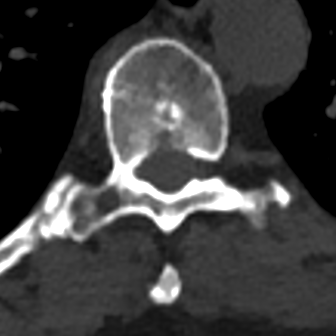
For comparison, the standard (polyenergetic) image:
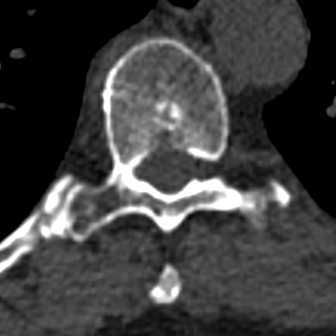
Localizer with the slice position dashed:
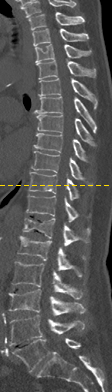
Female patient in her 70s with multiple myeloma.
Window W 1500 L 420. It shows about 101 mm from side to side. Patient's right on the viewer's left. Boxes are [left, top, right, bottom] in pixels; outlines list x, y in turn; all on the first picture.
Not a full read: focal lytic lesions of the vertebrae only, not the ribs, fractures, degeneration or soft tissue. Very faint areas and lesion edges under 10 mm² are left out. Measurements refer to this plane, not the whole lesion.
First image: transverse CT image centered on the spine, monoenergetic 40 keV image; low-dose technique without contrast.
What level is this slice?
Levels in the slice: T9 and T10.
The vertebra's cross-section is at [61, 37, 261, 240].
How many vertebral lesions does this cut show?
One focal lytic lesion.
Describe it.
- Focal lytic lesion, 6 x 4 mm, at [157, 131, 171, 151].